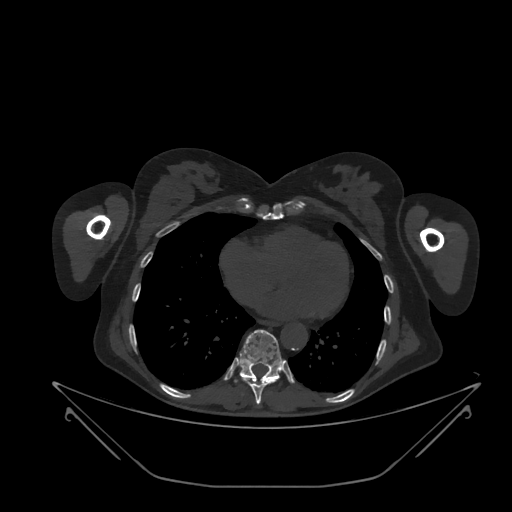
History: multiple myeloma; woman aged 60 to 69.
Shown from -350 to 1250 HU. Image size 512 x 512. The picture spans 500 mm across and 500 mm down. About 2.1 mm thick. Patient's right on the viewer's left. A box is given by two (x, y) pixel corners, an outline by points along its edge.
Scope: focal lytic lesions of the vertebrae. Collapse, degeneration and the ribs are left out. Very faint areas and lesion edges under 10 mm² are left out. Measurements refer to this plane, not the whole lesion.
Axial CT slice of the trunk, virtual monoenergetic reconstruction at 40 keV; non-contrast, dual-layer spectral CT.
The slice lies in the thoracic spine.
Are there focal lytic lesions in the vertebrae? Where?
Focal osteolytic lesion, 0.5 x 0.3 cm, at (244, 354)-(247, 358).
Focal osteolytic lesion, 0.6 x 0.4 cm, at (248, 342)-(252, 346).
Focal osteolytic lesion, 0.8 x 0.5 cm, at (256, 335)-(260, 342).
Focal osteolytic lesion, 1.2 x 1.0 cm, seen as 2 separate areas, of which the first was measured, (266, 354)-(277, 364) and (266, 347)-(271, 353).